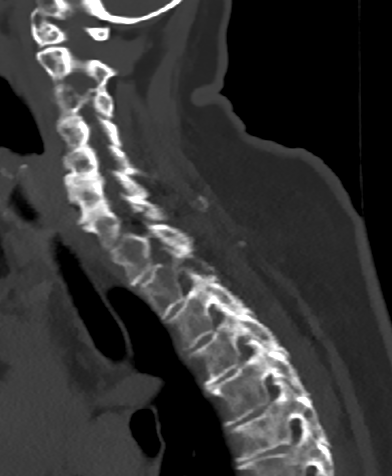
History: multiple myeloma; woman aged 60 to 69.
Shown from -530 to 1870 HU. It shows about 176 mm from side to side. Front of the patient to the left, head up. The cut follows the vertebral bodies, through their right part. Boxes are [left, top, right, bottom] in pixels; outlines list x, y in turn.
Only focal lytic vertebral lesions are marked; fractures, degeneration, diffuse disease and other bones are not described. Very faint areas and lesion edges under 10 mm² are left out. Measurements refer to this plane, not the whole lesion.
Spine CT, sagittal reformat, monoenergetic 40 keV image; unenhanced low-dose dual-energy scan.
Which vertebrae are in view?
Levels shown: C1 to T7.
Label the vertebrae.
C1: [31, 8, 107, 45]
C2: [36, 47, 114, 86]
C3: [55, 86, 113, 128]
C4: [59, 116, 120, 159]
C5: [65, 146, 136, 191]
C6: [70, 171, 147, 223]
C7: [83, 197, 207, 247]
T1: [113, 224, 191, 285]
T2: [141, 252, 215, 318]
T3: [172, 273, 247, 348]
T4: [194, 310, 285, 386]
T5: [210, 343, 305, 423]
T6: [232, 379, 328, 459]
T7: [241, 426, 333, 475]
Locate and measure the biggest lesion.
12 x 8 mm focal lytic lesion, at [155, 267, 173, 289].
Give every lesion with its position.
- 12 x 8 mm focal lytic lesion, at [155, 267, 173, 289].
- 7 x 5 mm focal lytic lesion, at [155, 296, 168, 307].